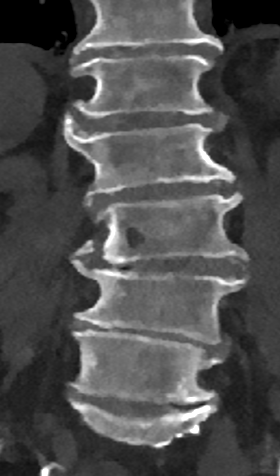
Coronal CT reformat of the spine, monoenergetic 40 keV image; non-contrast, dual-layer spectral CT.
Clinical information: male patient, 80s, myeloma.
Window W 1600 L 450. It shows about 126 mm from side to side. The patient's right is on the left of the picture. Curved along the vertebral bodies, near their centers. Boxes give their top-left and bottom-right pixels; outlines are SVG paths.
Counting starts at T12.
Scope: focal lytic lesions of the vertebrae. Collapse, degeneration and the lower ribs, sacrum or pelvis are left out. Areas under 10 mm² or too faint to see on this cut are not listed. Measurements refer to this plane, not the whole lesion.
The image shows T12 to L5.
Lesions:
Focal lytic lesion, 1.0 x 0.8 cm, at x1=125 y1=228 x2=144 y2=247. 0.6 x 0.3 cm focal lytic lesion, at x1=208 y1=211 x2=215 y2=222.
Total: two focal lytic lesions. Largest: 1.0 x 0.8 cm.